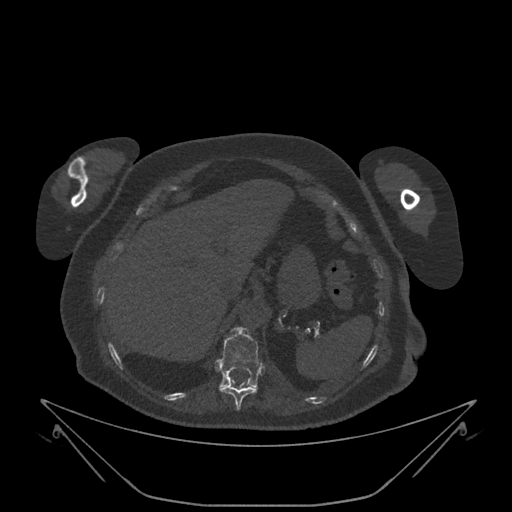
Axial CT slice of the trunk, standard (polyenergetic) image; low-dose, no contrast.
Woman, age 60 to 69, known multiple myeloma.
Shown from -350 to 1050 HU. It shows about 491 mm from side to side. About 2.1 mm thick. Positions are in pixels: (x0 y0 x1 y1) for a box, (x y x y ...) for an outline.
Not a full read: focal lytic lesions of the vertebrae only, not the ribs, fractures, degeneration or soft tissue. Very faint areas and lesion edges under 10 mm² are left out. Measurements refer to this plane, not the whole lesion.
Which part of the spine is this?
The slice lies in the thoracic spine.
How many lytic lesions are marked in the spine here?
One focal lytic lesion.
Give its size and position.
- Focal lytic lesion, 16 x 8 mm, at (248 363 257 378).